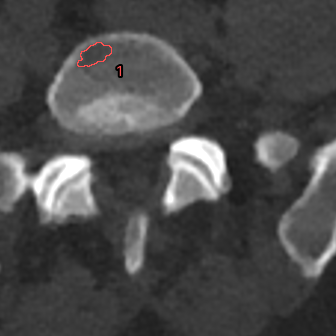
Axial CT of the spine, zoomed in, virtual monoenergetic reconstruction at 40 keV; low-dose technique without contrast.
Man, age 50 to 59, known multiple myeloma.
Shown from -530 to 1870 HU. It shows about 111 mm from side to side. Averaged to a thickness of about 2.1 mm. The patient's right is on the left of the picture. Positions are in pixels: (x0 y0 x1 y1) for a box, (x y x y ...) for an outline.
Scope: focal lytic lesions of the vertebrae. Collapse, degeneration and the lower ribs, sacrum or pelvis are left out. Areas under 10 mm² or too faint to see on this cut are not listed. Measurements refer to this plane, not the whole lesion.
Region: lumbar spine.
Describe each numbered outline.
1. 1.2 x 0.6 cm lytic lesion, at (78 43 110 65).